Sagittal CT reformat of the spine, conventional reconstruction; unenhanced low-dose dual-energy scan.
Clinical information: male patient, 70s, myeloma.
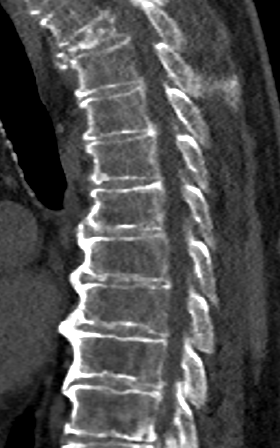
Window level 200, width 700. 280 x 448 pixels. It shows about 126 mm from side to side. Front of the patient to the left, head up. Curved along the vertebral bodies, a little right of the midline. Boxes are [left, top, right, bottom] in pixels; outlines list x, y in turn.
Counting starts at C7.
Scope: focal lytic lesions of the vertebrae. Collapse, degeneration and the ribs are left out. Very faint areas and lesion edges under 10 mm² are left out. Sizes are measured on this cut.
Vertebrae in view: C7 to T11.
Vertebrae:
C7: [25, 0, 50, 13]
T1: [42, 0, 162, 45]
T2: [57, 3, 184, 67]
T3: [70, 40, 234, 97]
T4: [81, 86, 207, 141]
T5: [86, 132, 208, 186]
T6: [87, 183, 212, 243]
T7: [72, 225, 216, 300]
T8: [67, 276, 212, 352]
T9: [59, 321, 206, 406]
T10: [63, 383, 197, 447]
T11: [62, 438, 177, 447]
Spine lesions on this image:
- Focal osteolytic lesion, 1.9 x 1.3 cm, outline [90, 392, 94, 392, 104, 397, 118, 396, 121, 398, 121, 405, 111, 413, 118, 421, 116, 425, 112, 426, 109, 424, 109, 414, 103, 407, 89, 407, 85, 404, 85, 397]; about 40 HU inside.